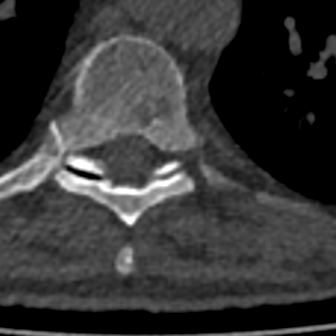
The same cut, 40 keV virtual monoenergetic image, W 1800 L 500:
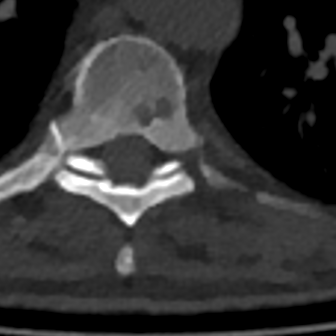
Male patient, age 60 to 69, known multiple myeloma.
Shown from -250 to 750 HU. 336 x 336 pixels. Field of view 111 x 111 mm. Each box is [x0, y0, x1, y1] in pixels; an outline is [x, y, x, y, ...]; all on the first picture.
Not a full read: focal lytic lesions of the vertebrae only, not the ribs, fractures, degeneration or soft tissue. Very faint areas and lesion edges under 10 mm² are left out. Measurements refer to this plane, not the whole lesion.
First image: axial CT slice, enlarged on the vertebra, conventional image; low-dose technique without contrast.
Thoracic spine.
Vertebra: [55, 35, 193, 225].
Lesions:
[{"label": "lytic lesion", "size": "12 by 8 mm", "location": "outline [163, 97, 170, 102, 172, 110, 170, 115, 154, 117, 148, 125, 142, 125, 135, 115, 136, 106, 142, 103, 153, 112, 156, 109, 156, 101]", "density": "about 60 HU inside"}]